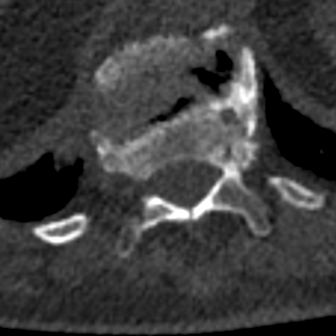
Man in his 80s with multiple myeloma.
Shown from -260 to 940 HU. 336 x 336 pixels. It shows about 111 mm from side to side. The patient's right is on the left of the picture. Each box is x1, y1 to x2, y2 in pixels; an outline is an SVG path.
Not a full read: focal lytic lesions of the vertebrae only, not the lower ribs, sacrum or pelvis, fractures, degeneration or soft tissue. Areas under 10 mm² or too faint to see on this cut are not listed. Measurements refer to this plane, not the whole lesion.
Axial CT of the spine, zoomed in, conventional image; low-dose, no contrast.
Region: thoracic and lumbar spine.
Levels in the slice: T12 and L1.
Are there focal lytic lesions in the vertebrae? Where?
- 4 by 4 mm lytic lesion, at x1=222 y1=110 x2=233 y2=123.